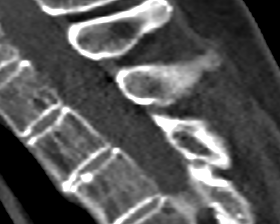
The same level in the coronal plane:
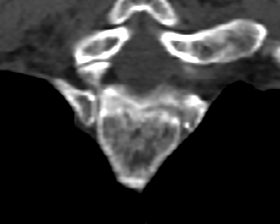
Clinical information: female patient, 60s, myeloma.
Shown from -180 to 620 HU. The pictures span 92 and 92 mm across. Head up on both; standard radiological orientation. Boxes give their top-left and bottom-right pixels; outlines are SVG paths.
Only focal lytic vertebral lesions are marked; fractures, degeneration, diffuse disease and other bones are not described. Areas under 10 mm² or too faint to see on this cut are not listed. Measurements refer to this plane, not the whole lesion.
Two enlarged CT reformats of a vertebra, sagittal then coronal, conventional reconstruction; non-contrast, dual-layer spectral CT.
Region: cervical and thoracic spine.
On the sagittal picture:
Lytic lesion, 1.4 x 0.6 cm, seen as 2 separate areas, of which the first was measured, outline M47 137L56 143V150L59 154L71 160L73 166L69 168L67 175H64L51 158L43 152Z and x1=69 y1=116 x2=94 y2=147. 1.1 x 0.4 cm lytic lesion, at x1=179 y1=133 x2=208 y2=152.
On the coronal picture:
1.1 x 0.7 cm lytic lesion, seen as 2 separate areas, of which the first was measured, x1=124 y1=148 x2=155 y2=172 and x1=130 y1=128 x2=140 y2=138.